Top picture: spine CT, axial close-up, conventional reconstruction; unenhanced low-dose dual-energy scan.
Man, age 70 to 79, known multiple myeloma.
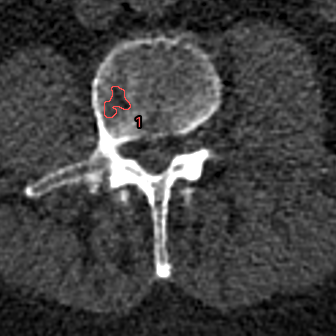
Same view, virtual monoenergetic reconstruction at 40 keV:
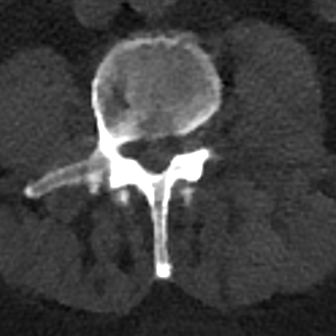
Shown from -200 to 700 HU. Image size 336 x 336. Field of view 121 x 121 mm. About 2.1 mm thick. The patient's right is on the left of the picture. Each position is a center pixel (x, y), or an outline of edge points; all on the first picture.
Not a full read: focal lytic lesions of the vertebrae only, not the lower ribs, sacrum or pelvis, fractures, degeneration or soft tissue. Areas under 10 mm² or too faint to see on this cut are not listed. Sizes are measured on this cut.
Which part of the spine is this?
The slice lies in the lumbar spine.
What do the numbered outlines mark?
1. Focal osteolytic lesion, 11 mm, outline (113, 87) (123, 91) (123, 97) (129, 106) (124, 108) (113, 105) (111, 107) (115, 112) (111, 116) (107, 116) (105, 114) (105, 103) (111, 100).